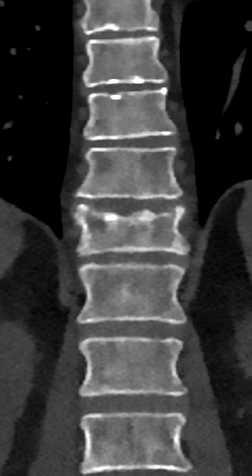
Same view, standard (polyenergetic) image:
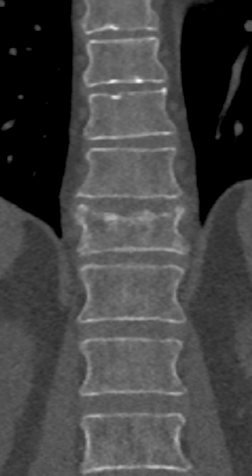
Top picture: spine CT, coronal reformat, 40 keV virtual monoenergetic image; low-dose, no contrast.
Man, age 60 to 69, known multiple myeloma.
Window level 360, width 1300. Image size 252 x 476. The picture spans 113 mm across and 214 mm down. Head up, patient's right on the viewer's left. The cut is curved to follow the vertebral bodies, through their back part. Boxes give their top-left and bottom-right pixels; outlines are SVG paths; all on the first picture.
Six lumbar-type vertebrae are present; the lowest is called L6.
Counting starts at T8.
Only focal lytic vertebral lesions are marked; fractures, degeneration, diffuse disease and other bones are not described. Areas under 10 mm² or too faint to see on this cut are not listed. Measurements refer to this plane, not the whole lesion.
The image shows T8 to L3.
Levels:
T8: x1=81 y1=0 x2=158 y2=33; T9: x1=83 y1=37 x2=167 y2=85; T10: x1=83 y1=89 x2=175 y2=140; T11: x1=77 y1=147 x2=181 y2=198; T12: x1=77 y1=205 x2=188 y2=254; L1: x1=77 y1=264 x2=186 y2=322; L2: x1=79 y1=336 x2=185 y2=396; L3: x1=81 y1=413 x2=190 y2=473
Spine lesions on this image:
| Finding | Size | Location |
|---|---|---|
| focal osteolytic lesion | 10 x 6 mm | x1=86 y1=214 x2=105 y2=231 |